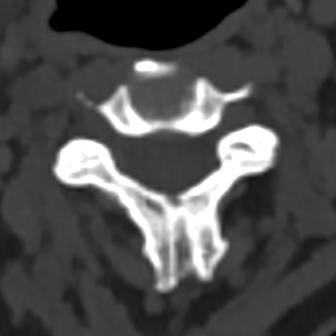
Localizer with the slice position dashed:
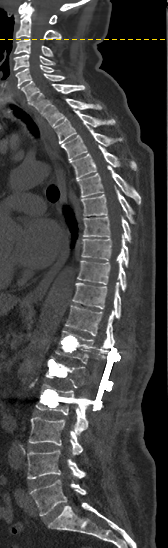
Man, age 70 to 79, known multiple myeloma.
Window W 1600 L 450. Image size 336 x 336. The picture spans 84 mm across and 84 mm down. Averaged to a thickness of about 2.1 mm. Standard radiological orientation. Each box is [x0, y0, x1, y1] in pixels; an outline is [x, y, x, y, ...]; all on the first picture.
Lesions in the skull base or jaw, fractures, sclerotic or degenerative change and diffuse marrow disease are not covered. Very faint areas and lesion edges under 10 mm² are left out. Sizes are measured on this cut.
First image: axial CT of the spine, zoomed in, 40 keV virtual monoenergetic image; non-contrast, dual-layer spectral CT.
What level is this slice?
Levels in the slice: C2 and C3.
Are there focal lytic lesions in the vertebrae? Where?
No lytic lesion was outlined on this cut.